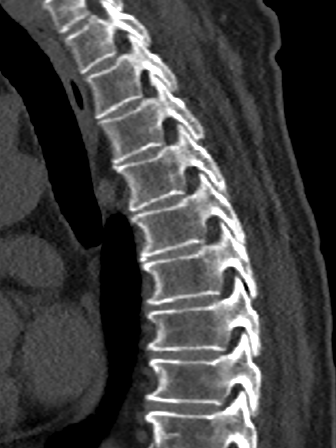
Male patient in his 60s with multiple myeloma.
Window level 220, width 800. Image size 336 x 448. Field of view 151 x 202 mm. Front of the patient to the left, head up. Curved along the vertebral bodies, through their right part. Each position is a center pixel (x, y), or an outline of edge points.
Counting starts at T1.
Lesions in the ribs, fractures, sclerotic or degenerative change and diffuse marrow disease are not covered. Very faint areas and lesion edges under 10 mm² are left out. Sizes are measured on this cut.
Sagittal reconstruction of a spine CT, standard (polyenergetic) image; non-contrast, dual-layer spectral CT.
The image shows T1 to T10.
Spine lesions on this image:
[{"label": "osteolytic lesion", "size": "8 x 4 mm", "location": "center (195, 268)"}]